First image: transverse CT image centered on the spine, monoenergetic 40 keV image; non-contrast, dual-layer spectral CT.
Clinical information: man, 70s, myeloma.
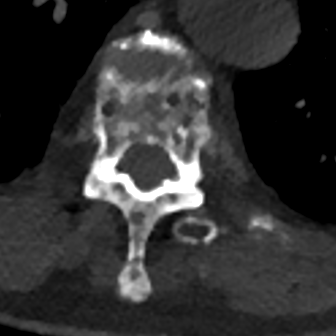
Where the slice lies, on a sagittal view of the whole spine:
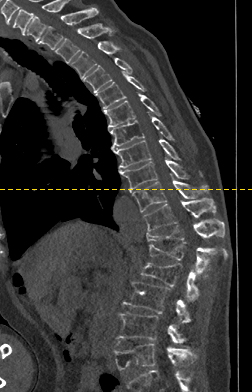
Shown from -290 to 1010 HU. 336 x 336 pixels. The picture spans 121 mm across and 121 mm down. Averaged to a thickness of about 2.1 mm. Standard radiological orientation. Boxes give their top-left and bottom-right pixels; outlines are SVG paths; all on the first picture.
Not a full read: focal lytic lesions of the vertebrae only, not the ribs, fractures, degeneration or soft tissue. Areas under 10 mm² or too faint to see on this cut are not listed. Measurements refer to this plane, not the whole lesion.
Levels in the slice: T9, T10 and T11.
Vertebra: x1=84 y1=71 x2=210 y2=300.
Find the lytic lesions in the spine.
Focal osteolytic lesion, 7 x 5 mm, at x1=102 y1=99 x2=116 y2=116. 10 x 3 mm focal osteolytic lesion, in 4 parts (size of the first), x1=183 y1=134 x2=193 y2=159, x1=167 y1=93 x2=179 y2=105, x1=183 y1=115 x2=192 y2=127 and x1=188 y1=96 x2=198 y2=107.
Total: two focal osteolytic lesions. The largest measures 10 x 3 mm.